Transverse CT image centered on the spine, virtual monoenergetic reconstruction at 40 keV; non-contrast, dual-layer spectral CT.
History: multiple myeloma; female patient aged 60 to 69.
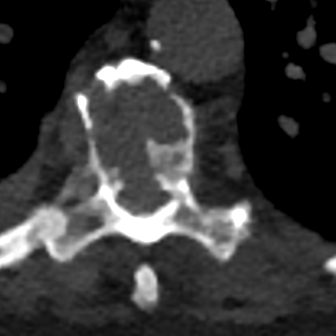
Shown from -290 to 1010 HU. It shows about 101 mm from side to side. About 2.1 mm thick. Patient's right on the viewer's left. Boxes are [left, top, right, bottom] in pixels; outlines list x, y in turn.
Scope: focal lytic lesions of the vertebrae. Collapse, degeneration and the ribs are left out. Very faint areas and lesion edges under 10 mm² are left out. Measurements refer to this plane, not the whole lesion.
The slice lies in the thoracic spine.
Vertebra: [46, 60, 244, 261].
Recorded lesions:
Focal osteolytic lesion, 3.2 x 2.8 cm, outline [146, 76, 169, 91, 182, 114, 187, 137, 170, 144, 149, 137, 146, 154, 152, 172, 122, 175, 118, 166, 102, 165, 92, 136, 95, 123, 89, 113, 89, 93, 96, 83, 103, 83, 111, 94, 122, 83, 135, 86].
Summary: one focal osteolytic lesion.